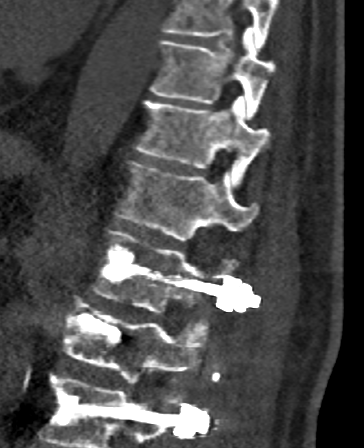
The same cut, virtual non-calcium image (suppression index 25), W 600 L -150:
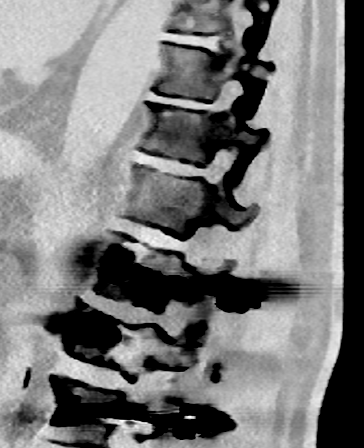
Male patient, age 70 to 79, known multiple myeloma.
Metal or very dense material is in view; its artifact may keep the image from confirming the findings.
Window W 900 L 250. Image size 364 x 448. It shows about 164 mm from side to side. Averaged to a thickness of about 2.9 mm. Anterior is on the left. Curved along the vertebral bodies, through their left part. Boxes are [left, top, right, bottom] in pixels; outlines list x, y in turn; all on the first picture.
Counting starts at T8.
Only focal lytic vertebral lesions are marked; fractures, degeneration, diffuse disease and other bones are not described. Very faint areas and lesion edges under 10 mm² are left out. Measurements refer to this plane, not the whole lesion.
First image: spine CT, sagittal reformat, conventional reconstruction; low-dose technique without contrast.
The image shows T8 to L2.
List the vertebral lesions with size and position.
No lytic lesion is recorded on this cut.